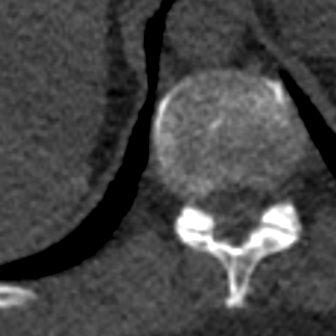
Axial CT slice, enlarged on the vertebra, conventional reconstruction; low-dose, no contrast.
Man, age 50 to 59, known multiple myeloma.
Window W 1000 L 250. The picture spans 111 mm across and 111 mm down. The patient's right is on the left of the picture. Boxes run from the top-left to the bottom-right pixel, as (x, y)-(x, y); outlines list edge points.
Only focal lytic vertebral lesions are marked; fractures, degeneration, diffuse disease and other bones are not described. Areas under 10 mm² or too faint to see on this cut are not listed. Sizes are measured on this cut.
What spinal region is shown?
Thoracic spine.
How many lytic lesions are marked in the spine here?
No lytic lesion was outlined on this cut.